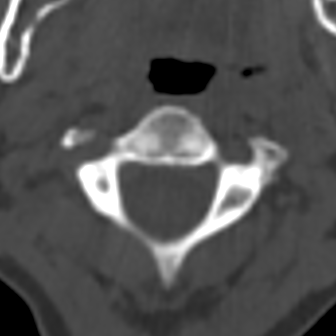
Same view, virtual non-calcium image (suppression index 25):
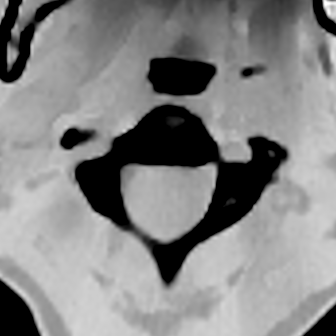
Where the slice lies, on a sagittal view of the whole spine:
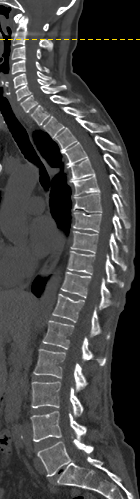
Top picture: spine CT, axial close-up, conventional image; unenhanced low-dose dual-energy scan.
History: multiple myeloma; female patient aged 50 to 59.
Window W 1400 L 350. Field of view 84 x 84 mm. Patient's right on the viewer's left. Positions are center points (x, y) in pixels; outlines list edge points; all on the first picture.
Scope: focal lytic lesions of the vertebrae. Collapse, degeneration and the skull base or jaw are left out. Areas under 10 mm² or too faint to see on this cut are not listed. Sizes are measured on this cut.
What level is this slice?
This is C2.
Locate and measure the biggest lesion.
No lytic lesion is recorded on this cut.